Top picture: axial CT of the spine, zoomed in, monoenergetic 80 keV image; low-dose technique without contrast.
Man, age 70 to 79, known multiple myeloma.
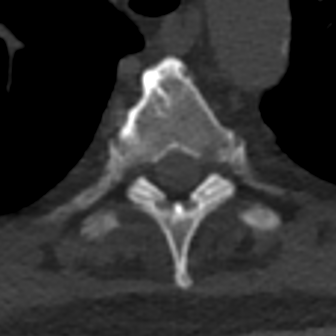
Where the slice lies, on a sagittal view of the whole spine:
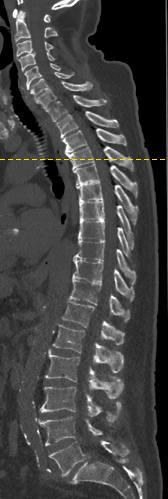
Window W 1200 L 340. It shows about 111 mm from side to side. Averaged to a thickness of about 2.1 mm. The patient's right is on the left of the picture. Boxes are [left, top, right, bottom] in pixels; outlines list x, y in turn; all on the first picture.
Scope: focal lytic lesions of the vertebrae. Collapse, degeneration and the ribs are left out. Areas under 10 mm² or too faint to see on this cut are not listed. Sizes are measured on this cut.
Levels in the slice: T4 and T5.
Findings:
| Label | Size on this cut | Position |
|---|---|---|
| lytic lesion | 7 mm | [202, 147, 216, 164] |